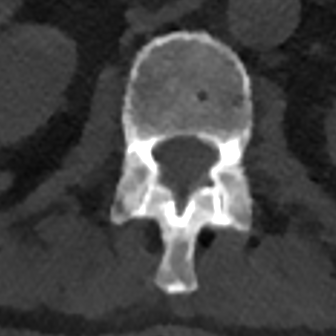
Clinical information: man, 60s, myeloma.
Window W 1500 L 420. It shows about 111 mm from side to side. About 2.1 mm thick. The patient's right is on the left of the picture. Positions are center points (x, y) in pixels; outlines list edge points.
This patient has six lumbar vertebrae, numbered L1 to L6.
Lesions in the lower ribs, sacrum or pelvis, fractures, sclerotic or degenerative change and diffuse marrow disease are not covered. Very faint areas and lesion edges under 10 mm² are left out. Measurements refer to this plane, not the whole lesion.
Axial CT slice, enlarged on the vertebra, monoenergetic 40 keV image; low-dose technique without contrast.
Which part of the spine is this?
Lumbar spine.
Levels in the slice: L1 and L2.
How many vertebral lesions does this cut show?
One focal lytic lesion.
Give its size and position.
4 by 3 mm focal lytic lesion, at center (202, 94).